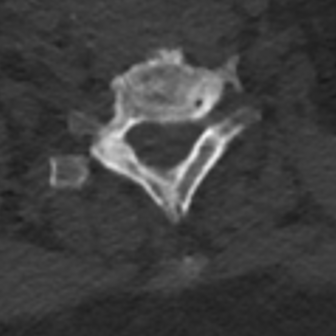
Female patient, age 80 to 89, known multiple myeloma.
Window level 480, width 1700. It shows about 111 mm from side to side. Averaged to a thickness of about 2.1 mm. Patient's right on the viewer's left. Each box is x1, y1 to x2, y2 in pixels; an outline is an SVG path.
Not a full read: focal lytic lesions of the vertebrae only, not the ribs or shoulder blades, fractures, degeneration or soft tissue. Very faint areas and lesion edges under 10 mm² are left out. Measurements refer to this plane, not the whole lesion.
Transverse CT image centered on the spine, conventional image; low-dose technique without contrast.
Region: cervical and thoracic spine.
The slice cuts parts of C6, C7 and T1.
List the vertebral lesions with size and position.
No lytic lesion is recorded on this cut.